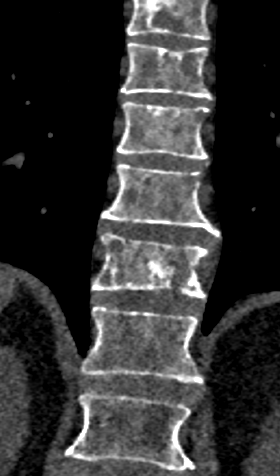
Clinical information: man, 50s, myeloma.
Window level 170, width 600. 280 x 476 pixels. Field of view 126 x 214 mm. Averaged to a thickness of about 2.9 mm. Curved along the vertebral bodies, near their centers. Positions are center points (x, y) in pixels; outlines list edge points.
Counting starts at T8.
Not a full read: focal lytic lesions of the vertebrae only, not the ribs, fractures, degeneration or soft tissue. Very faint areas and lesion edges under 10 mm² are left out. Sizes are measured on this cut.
Spine CT, coronal reformat, conventional reconstruction; low-dose technique without contrast.
Levels shown: T8 to L2.
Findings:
| Label | Size on this cut | Position |
|---|---|---|
| osteolytic lesion | 16 x 10 mm, mean about 60 HU | seen as 2 separate areas, of which the first was measured, center (169, 19) and center (141, 23) |
| osteolytic lesion | 15 x 9 mm, mean about 70 HU | seen as 2 separate areas, of which the first was measured, center (190, 67) and center (147, 70) |
| osteolytic lesion | 8 x 6 mm | seen as 2 separate areas, of which the first was measured, center (137, 134) and center (199, 115) |
| osteolytic lesion | 5 x 4 mm | center (189, 147) |
| osteolytic lesion | 7 x 5 mm | center (130, 195) |
| osteolytic lesion | 7 x 4 mm | center (168, 215) |
| osteolytic lesion | 6 x 3 mm | center (188, 179) |
| osteolytic lesion | 6 x 5 mm | center (107, 276) |
| osteolytic lesion | 7 x 5 mm | center (115, 245) |
| osteolytic lesion | 16 x 12 mm, mean about 80 HU | center (177, 265) |
| osteolytic lesion | 10 x 7 mm, mean about 20 HU | seen as 2 separate areas, of which the first was measured, center (116, 421) and center (95, 422) |